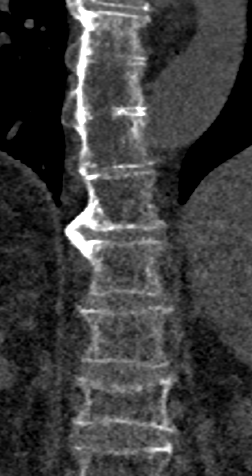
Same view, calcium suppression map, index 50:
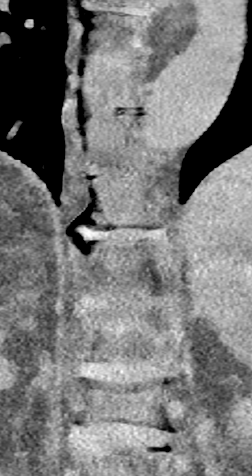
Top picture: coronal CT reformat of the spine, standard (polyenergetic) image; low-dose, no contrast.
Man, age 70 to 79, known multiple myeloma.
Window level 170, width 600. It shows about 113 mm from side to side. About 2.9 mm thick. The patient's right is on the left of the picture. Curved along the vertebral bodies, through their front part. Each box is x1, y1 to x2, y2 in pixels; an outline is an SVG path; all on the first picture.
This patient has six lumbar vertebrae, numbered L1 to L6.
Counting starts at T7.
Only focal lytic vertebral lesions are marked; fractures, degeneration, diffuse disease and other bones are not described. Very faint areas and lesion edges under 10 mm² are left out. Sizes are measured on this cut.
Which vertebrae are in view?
Levels shown: T7 to L3.
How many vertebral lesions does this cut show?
Seven lytic lesions.
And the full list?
6 mm lytic lesion, at x1=103 y1=32 x2=113 y2=45.
45 mm lytic lesion, outline M96 64L122 67L124 98L120 104L111 106V118L121 121L126 128L120 136L123 157L116 155L99 163L91 161L93 153L88 147V124L95 118L91 111L97 94L91 92L86 83L88 67Z; attenuation near 20 HU.
20 mm lytic lesion, at x1=95 y1=179 x2=132 y2=220; attenuation near 10 HU.
18 mm lytic lesion, at x1=104 y1=262 x2=141 y2=276; attenuation near 0 HU.
15 mm lytic lesion, at x1=100 y1=322 x2=131 y2=338; attenuation near 20 HU.
8 mm lytic lesion, in 2 parts (size of the first), x1=134 y1=413 x2=151 y2=421 and x1=129 y1=399 x2=145 y2=405.
Partly shown lytic lesion, at x1=125 y1=459 x2=139 y2=475.